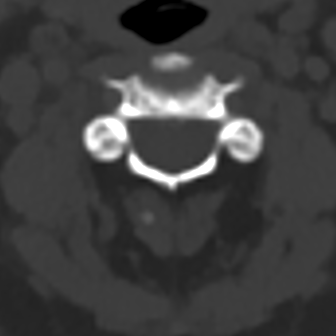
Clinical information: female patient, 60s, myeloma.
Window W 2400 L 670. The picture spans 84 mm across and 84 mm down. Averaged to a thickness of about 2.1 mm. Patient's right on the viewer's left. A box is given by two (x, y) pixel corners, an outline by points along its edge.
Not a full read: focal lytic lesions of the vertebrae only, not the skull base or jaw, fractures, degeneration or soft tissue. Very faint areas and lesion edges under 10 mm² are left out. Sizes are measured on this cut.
Axial CT slice, enlarged on the vertebra, monoenergetic 40 keV image; unenhanced low-dose dual-energy scan.
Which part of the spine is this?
Cervical spine.
Levels in the slice: C2 and C3.
The vertebra's cross-section is at (83, 76)-(262, 187).
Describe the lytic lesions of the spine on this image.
No lytic lesion is recorded on this cut.